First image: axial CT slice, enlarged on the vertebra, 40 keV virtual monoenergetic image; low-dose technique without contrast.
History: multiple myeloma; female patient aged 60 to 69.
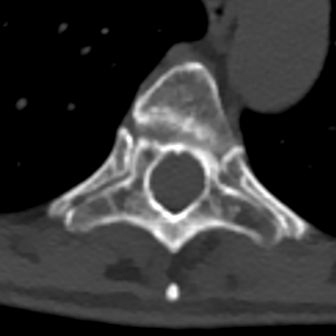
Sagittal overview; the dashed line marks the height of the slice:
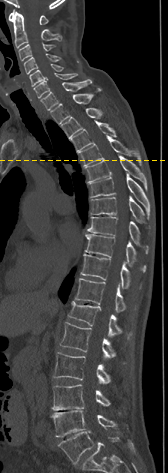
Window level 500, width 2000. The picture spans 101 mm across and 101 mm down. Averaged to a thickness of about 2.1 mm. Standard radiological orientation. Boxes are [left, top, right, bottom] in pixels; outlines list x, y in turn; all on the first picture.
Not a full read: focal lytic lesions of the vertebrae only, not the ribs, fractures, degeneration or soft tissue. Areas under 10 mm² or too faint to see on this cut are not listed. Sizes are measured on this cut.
The slice cuts parts of T4 and T5.
Lesions:
Focal osteolytic lesion, 6 by 4 mm, at [171, 74, 190, 88].
Summary: one focal osteolytic lesion.